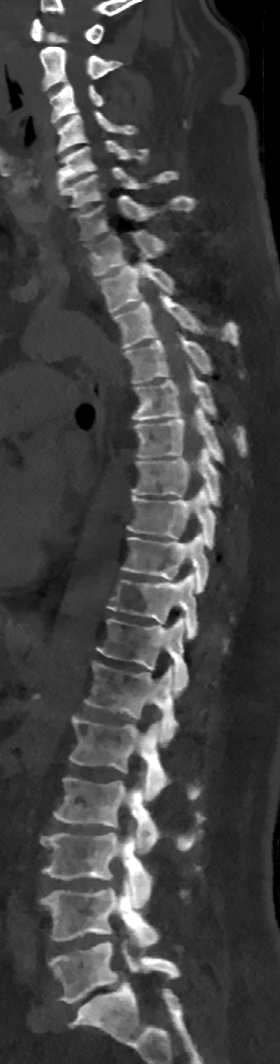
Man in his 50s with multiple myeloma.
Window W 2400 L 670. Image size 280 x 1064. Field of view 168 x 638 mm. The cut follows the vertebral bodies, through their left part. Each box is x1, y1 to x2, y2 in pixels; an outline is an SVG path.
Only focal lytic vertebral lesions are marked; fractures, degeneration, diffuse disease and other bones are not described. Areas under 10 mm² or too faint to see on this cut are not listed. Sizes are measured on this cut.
Sagittal reconstruction of a spine CT, 40 keV virtual monoenergetic image; non-contrast, dual-layer spectral CT.
The image shows C1 to L5.
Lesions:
Focal lytic lesion, 6 mm, in 2 parts (size of the first), x1=154 y1=399 x2=161 y2=407 and x1=157 y1=390 x2=162 y2=395. 6 mm focal lytic lesion, at x1=149 y1=433 x2=155 y2=441. 6 mm focal lytic lesion, at x1=156 y1=483 x2=162 y2=492. 11 mm focal lytic lesion, at x1=158 y1=553 x2=170 y2=569. 20 mm focal lytic lesion, at x1=119 y1=585 x2=146 y2=611. 6 mm focal lytic lesion, at x1=121 y1=626 x2=129 y2=634. Focal lytic lesion, 6 mm, at x1=126 y1=651 x2=134 y2=659. 10 mm focal lytic lesion, at x1=100 y1=672 x2=113 y2=683. 4 mm focal lytic lesion, at x1=123 y1=676 x2=128 y2=681. Focal lytic lesion, 8 mm, at x1=79 y1=724 x2=87 y2=735. 8 mm focal lytic lesion, in 2 parts (size of the first), x1=95 y1=733 x2=106 y2=741 and x1=112 y1=736 x2=120 y2=742. Focal lytic lesion, 9 mm, at x1=74 y1=796 x2=86 y2=806. Focal lytic lesion, 9 mm, at x1=79 y1=907 x2=92 y2=916.
Summary: 13 focal lytic lesions. Largest: 20 mm.